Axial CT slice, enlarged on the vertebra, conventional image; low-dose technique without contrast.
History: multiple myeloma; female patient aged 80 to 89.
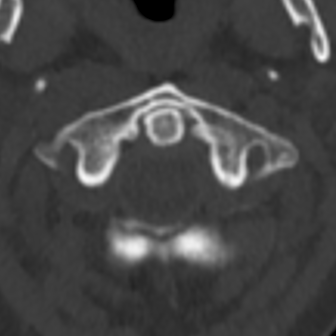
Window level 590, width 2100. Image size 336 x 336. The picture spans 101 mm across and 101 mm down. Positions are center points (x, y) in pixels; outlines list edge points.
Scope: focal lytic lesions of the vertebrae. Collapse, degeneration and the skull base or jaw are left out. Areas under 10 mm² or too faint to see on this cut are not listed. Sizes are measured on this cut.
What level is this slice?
Levels in the slice: C1 and C2.
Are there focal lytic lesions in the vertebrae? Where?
No focal lytic lesion is marked on this image.